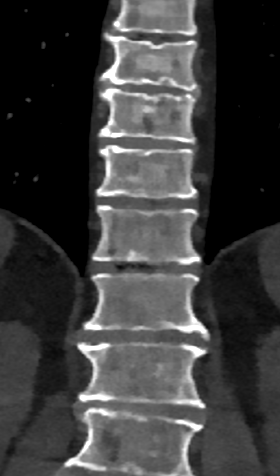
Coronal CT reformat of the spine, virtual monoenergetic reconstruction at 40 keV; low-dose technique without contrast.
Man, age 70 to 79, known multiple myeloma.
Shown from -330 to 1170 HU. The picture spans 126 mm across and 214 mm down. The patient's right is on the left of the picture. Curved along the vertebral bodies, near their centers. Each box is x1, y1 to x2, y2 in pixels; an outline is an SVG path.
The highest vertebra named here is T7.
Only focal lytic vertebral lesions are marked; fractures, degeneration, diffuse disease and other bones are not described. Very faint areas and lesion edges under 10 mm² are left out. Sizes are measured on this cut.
The image shows T7 to L2.
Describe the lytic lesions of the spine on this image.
7 x 4 mm lytic lesion, at x1=143 y1=119 x2=153 y2=133. Lytic lesion, 6 x 4 mm, at x1=171 y1=111 x2=180 y2=122. Lytic lesion, 10 x 6 mm, at x1=101 y1=432 x2=120 y2=453.
Summary: three lytic lesions. Largest: 10 x 6 mm.